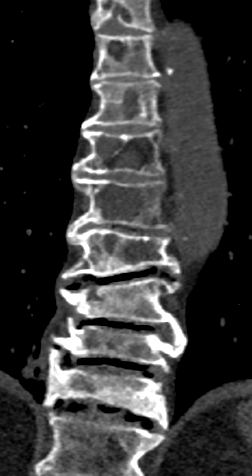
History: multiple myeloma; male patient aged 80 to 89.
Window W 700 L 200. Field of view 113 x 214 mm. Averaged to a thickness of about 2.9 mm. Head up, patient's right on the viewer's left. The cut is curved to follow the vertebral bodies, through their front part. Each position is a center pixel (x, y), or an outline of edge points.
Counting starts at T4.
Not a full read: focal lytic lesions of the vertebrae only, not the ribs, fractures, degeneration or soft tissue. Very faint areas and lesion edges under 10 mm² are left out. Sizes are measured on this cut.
Coronal reconstruction of a spine CT, conventional image; non-contrast, dual-layer spectral CT.
Levels shown: T4 to L1.
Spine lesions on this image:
Osteolytic lesion, 0.9 x 0.5 cm, in 2 parts (size of the first), center (123, 13) and center (107, 4). Osteolytic lesion, 1.0 x 0.8 cm, at center (117, 50). 1.3 x 0.8 cm osteolytic lesion, at center (131, 104). 2.7 x 1.5 cm osteolytic lesion, outline (103, 136) (116, 138) (123, 143) (132, 138) (146, 137) (152, 142) (154, 148) (152, 161) (139, 169) (127, 166) (112, 168) (102, 166) (103, 161) (95, 150) (95, 143). Osteolytic lesion, 2.3 x 1.7 cm, outline (110, 183) (139, 189) (144, 207) (133, 219) (106, 219) (101, 215) (101, 209) (97, 205) (95, 195). 0.5 x 0.3 cm osteolytic lesion, at center (156, 220). 1.8 x 1.0 cm osteolytic lesion, in 2 parts (size of the first), center (139, 251) and center (109, 243). Osteolytic lesion, 0.8 x 0.4 cm, at center (95, 295). Osteolytic lesion, 0.6 x 0.4 cm, at center (92, 342). Osteolytic lesion, 1.0 x 0.5 cm, at center (83, 384). 1.4 x 1.1 cm osteolytic lesion, outline (110, 438) (117, 441) (126, 453) (126, 456) (122, 460) (116, 462) (110, 462) (104, 459) (100, 466) (97, 464) (97, 458) (100, 457) (103, 459) (107, 456) (109, 452) (107, 445).
Total: eleven osteolytic lesions. Largest: 2.7 x 1.5 cm.